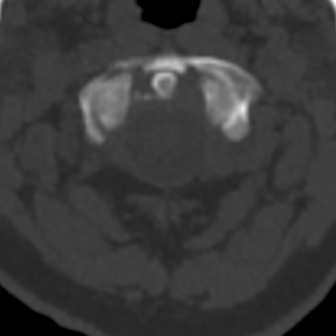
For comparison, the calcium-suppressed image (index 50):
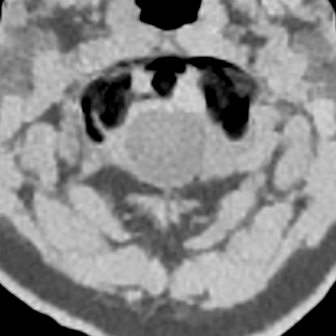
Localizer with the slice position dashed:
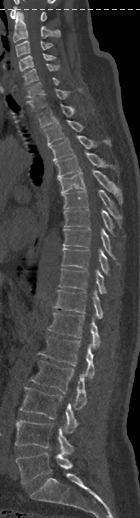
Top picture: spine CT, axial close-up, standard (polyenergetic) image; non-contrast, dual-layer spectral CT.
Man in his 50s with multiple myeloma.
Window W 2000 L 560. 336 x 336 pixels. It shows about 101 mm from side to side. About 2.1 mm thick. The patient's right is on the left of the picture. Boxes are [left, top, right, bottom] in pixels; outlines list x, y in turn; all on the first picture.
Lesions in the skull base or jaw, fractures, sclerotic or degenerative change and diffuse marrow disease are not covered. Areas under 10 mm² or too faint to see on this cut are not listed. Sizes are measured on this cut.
Levels in the slice: C1 and C2.
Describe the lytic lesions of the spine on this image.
No focal lytic lesion is marked on this image.